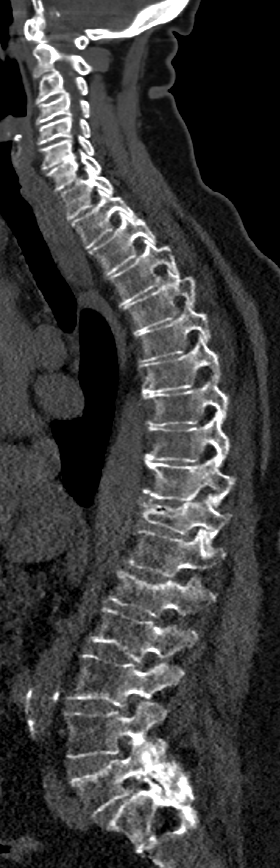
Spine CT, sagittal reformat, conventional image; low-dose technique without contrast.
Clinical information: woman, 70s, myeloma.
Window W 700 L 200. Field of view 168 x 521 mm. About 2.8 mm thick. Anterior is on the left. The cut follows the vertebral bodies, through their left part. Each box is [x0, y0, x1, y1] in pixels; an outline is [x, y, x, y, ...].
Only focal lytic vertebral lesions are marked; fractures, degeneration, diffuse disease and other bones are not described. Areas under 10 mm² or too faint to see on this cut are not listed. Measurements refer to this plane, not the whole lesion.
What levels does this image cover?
Levels shown: C1 to L5.
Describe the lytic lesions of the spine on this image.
- 6 mm focal osteolytic lesion, at [44, 81, 50, 88].
- 6 mm focal osteolytic lesion, at [154, 370, 160, 378].
- 7 mm focal osteolytic lesion, at [103, 630, 113, 638].
- 7 mm focal osteolytic lesion, at [72, 746, 81, 753].